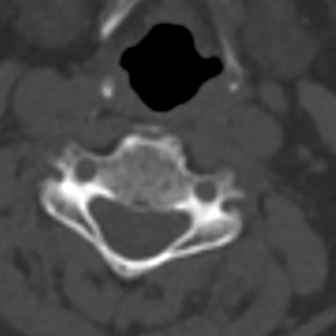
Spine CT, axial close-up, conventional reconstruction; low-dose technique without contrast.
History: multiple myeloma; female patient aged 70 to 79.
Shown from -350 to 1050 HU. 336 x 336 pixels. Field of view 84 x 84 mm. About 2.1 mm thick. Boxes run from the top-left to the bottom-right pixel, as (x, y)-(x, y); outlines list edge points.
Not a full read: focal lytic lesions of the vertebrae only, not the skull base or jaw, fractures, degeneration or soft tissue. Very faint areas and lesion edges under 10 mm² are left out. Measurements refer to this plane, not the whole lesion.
The slice lies in the cervical spine.
This is C4.
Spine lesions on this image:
No lytic lesion was outlined on this cut.